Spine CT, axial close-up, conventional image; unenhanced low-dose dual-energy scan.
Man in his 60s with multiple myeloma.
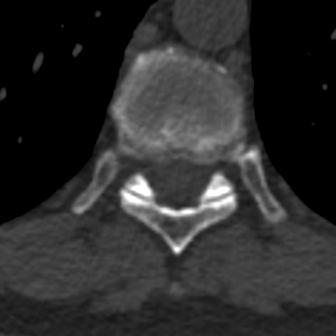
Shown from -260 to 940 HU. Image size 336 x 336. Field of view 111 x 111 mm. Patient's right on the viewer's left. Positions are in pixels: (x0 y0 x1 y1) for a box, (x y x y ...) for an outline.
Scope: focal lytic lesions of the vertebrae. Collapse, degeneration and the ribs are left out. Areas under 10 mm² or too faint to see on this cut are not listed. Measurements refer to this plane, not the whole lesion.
The slice lies in the thoracic spine.
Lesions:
No lytic lesion was outlined on this cut.